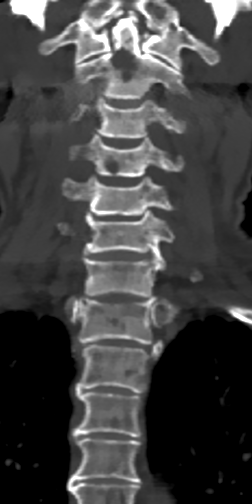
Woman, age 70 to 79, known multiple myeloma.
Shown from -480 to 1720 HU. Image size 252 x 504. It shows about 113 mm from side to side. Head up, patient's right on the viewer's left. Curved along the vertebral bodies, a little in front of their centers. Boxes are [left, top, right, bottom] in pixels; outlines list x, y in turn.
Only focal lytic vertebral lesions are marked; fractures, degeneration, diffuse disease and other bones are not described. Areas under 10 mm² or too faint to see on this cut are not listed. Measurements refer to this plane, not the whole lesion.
Coronal reconstruction of a spine CT, 40 keV virtual monoenergetic image; non-contrast, dual-layer spectral CT.
The image shows C1 to T5.
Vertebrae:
C1: [38, 19, 220, 68]
C2: [75, 16, 189, 98]
C3: [73, 98, 185, 138]
C4: [71, 135, 183, 176]
C5: [62, 177, 171, 215]
C6: [59, 212, 174, 257]
C7: [84, 259, 200, 296]
T1: [78, 299, 152, 344]
T2: [77, 345, 148, 392]
T3: [73, 393, 139, 436]
T4: [71, 439, 139, 481]
T5: [69, 484, 139, 503]
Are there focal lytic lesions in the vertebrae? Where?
15 x 11 mm focal osteolytic lesion, at [110, 49, 139, 82].
8 x 5 mm focal osteolytic lesion, at [105, 156, 118, 173].
6 x 3 mm focal osteolytic lesion, at [91, 306, 102, 313].
6 x 3 mm focal osteolytic lesion, at [106, 318, 118, 324].
8 x 5 mm focal osteolytic lesion, at [86, 366, 100, 381].
5 x 3 mm focal osteolytic lesion, at [125, 369, 135, 376].
11 x 5 mm focal osteolytic lesion, at [108, 415, 131, 426].
13 x 6 mm focal osteolytic lesion, at [104, 452, 128, 472].
Partly shown focal osteolytic lesion, in 2 parts, [106, 491, 116, 503] and [119, 492, 124, 503].